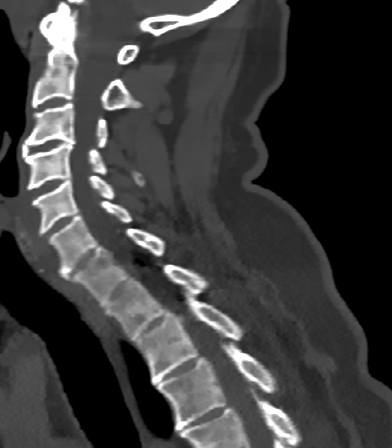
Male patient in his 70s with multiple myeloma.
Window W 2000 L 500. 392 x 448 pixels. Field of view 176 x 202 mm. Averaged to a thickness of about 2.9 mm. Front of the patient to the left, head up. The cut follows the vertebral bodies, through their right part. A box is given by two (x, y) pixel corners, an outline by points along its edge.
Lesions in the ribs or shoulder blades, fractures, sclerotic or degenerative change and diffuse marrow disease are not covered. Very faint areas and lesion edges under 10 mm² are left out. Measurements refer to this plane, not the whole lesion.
Sagittal reconstruction of a spine CT, 40 keV virtual monoenergetic image; low-dose technique without contrast.
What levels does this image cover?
Levels shown: C1 to T4.
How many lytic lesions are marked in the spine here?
One osteolytic lesion.
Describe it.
Osteolytic lesion, 4 x 4 mm, at (135, 315)-(143, 323).